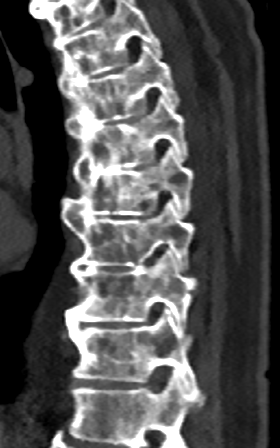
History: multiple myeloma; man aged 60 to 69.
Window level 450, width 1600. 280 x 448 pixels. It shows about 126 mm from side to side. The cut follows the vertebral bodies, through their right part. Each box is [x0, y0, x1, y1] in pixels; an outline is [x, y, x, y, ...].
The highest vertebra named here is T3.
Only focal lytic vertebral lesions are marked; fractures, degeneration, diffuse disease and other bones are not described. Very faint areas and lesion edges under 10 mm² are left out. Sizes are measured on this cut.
Sagittal reconstruction of a spine CT, 40 keV virtual monoenergetic image; low-dose, no contrast.
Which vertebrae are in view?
The image shows T3 to L1.
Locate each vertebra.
T3: [30, 0, 46, 13]
T4: [34, 0, 135, 42]
T5: [57, 0, 161, 84]
T6: [61, 45, 179, 128]
T7: [69, 98, 187, 168]
T8: [62, 148, 193, 215]
T9: [62, 202, 194, 269]
T10: [67, 251, 196, 329]
T11: [67, 310, 198, 396]
T12: [71, 372, 205, 447]
L1: [52, 431, 176, 447]
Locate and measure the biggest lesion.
Focal lytic lesion, 15 by 12 mm, at [91, 179, 118, 210].
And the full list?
- Focal lytic lesion, 12 by 5 mm, at [60, 6, 70, 33].
- Focal lytic lesion, 7 by 4 mm, seen as 2 separate areas, of which the first was measured, [77, 59, 87, 71] and [67, 43, 72, 54].
- Focal lytic lesion, 4 by 3 mm, at [101, 50, 108, 57].
- Focal lytic lesion, 9 by 6 mm, at [93, 143, 107, 161].
- Focal lytic lesion, 15 by 12 mm, at [91, 179, 118, 210].
- Focal lytic lesion, 4 by 3 mm, at [141, 201, 148, 209].
- Focal lytic lesion, 12 by 8 mm, outline [104, 224, 109, 224, 113, 238, 104, 238, 100, 243, 93, 245, 88, 236, 90, 232, 93, 231, 102, 234, 103, 231, 101, 226].
- Focal lytic lesion, 8 by 5 mm, at [99, 338, 115, 353].
- Focal lytic lesion, 12 by 7 mm, at [156, 334, 175, 357].